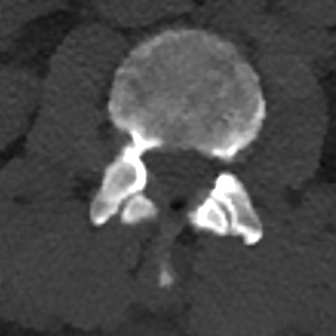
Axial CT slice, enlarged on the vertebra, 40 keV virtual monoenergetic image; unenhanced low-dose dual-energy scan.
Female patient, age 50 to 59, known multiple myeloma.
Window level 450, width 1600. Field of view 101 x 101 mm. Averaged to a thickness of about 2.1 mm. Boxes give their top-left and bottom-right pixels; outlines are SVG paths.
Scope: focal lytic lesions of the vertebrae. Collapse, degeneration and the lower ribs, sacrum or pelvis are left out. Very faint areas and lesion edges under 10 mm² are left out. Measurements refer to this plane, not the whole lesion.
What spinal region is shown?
Lumbar spine.
The slice cuts parts of L2 and L3.
Vertebra: x1=90 y1=30 x2=264 y2=241.
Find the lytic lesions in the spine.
No focal lytic lesion is marked on this image.